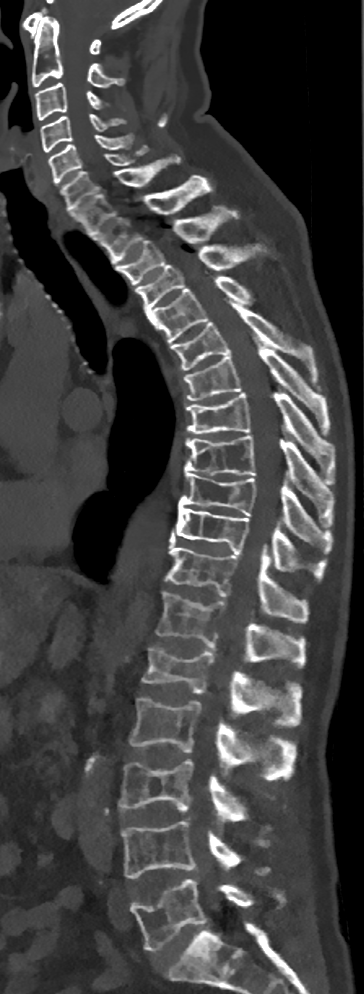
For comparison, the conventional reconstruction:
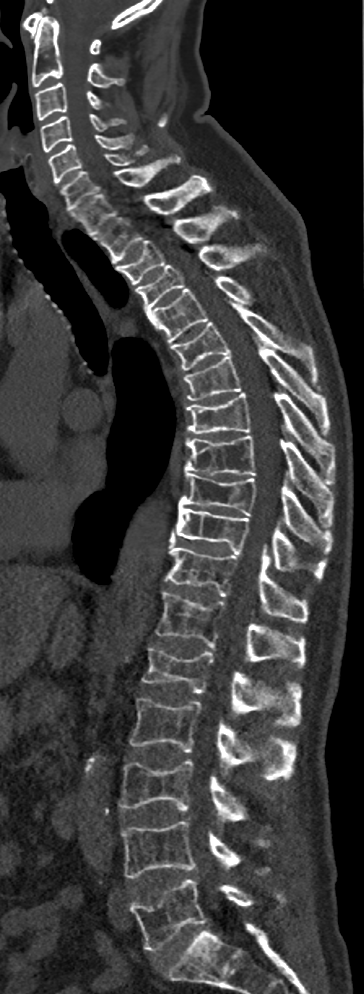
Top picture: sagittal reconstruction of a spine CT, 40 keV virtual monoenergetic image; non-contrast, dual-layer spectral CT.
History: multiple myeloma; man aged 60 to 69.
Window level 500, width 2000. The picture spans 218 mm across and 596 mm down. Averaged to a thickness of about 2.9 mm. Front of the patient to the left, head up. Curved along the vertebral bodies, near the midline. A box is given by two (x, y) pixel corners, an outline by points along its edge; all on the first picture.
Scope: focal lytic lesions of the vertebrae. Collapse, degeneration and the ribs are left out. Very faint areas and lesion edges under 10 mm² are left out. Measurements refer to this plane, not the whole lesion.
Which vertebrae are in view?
Levels shown: C1 to L5.
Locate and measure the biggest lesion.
32 by 17 mm osteolytic lesion, outline (239, 442) (243, 443) (245, 449) (241, 459) (248, 459) (248, 469) (241, 470) (226, 466) (220, 469) (214, 458) (203, 468) (196, 466) (198, 456) (208, 449) (218, 449) (223, 452) (225, 446) (235, 445).
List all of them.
19 by 12 mm osteolytic lesion, at (36, 47)-(56, 74).
11 by 3 mm osteolytic lesion, at (57, 88)-(62, 106).
5 by 3 mm osteolytic lesion, at (93, 217)-(98, 224).
9 by 3 mm osteolytic lesion, at (96, 201)-(108, 211).
6 by 4 mm osteolytic lesion, at (112, 226)-(120, 234).
5 by 4 mm osteolytic lesion, at (127, 228)-(134, 234).
5 by 3 mm osteolytic lesion, at (131, 270)-(139, 275).
6 by 4 mm osteolytic lesion, at (146, 292)-(153, 300).
12 by 10 mm osteolytic lesion, at (160, 308)-(176, 328).
14 by 8 mm osteolytic lesion, at (184, 341)-(203, 361).
9 by 5 mm osteolytic lesion, at (203, 375)-(210, 390).
7 by 3 mm osteolytic lesion, at (229, 376)-(234, 387).
14 by 9 mm osteolytic lesion, in 2 parts (size of the first), (197, 410)-(218, 425) and (225, 406)-(233, 413).
32 by 17 mm osteolytic lesion, outline (239, 442) (243, 443) (245, 449) (241, 459) (248, 459) (248, 469) (241, 470) (226, 466) (220, 469) (214, 458) (203, 468) (196, 466) (198, 456) (208, 449) (218, 449) (223, 452) (225, 446) (235, 445).
23 by 11 mm osteolytic lesion, in 2 parts (size of the first), (195, 479)-(230, 502) and (239, 483)-(251, 502).
15 by 12 mm osteolytic lesion, in 2 parts (size of the first), (203, 518)-(223, 537) and (189, 514)-(199, 535).
14 by 6 mm osteolytic lesion, at (235, 522)-(245, 543).
13 by 6 mm osteolytic lesion, in 2 parts (size of the first), (199, 560)-(209, 580) and (183, 555)-(193, 568).
7 by 5 mm osteolytic lesion, at (216, 573)-(223, 583).
18 by 9 mm osteolytic lesion, at (168, 601)-(182, 630).
12 by 4 mm osteolytic lesion, at (208, 609)-(219, 625).
21 by 11 mm osteolytic lesion, in 2 parts (size of the first), (139, 708)-(157, 739) and (178, 716)-(189, 741).
23 by 12 mm osteolytic lesion, in 3 parts (size of the first), (126, 767)-(145, 804), (148, 777)-(162, 796) and (166, 776)-(179, 797).
20 by 9 mm osteolytic lesion, in 5 parts (size of the first), (169, 829)-(183, 860), (149, 833)-(165, 861), (137, 852)-(150, 867), (132, 835)-(139, 846) and (129, 859)-(134, 865).
24 by 16 mm osteolytic lesion, in 2 parts (size of the first), (137, 908)-(166, 941) and (176, 890)-(193, 905).